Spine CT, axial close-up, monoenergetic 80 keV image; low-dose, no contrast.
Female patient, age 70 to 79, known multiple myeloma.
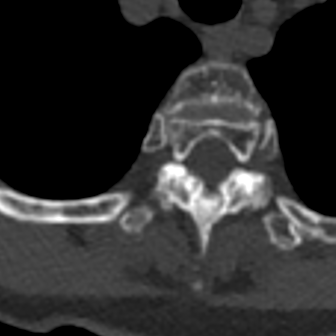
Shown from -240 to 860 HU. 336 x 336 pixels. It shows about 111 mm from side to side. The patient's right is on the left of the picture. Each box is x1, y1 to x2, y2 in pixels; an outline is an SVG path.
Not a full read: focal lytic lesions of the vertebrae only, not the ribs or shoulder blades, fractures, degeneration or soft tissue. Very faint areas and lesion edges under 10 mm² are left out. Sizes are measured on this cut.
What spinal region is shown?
Region: thoracic spine.
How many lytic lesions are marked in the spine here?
Two osteolytic lesions.
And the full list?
- Osteolytic lesion, 20 x 9 mm, at x1=188 y1=70 x2=249 y2=97.
- Osteolytic lesion, 10 x 7 mm, outline M222 129L251 132L252 138L245 142V148L241 150Z.